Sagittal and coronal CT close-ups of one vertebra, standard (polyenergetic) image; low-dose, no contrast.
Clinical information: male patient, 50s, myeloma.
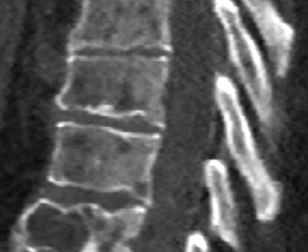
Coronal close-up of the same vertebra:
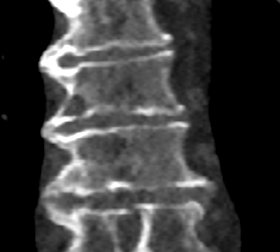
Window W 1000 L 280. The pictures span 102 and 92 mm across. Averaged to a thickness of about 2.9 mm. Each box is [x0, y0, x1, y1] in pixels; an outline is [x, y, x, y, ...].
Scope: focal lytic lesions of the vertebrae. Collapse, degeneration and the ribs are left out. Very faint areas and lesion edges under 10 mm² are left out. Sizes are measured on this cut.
Region: thoracic spine.
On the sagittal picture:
Lytic lesion, 8 by 4 mm, at [138, 6, 156, 27]. 11 by 8 mm lytic lesion, outline [76, 78, 84, 79, 86, 94, 94, 93, 99, 96, 97, 104, 74, 102, 75, 96, 70, 90]. Lytic lesion, 10 by 4 mm, outline [123, 82, 128, 82, 131, 88, 131, 107, 119, 111, 118, 98]. 8 by 6 mm lytic lesion, at [64, 165, 86, 182]. Lytic lesion, 8 by 5 mm, at [65, 134, 87, 149]. 4 by 4 mm lytic lesion, at [135, 183, 146, 195]. Partly shown lytic lesion, outline [41, 207, 56, 210, 61, 221, 65, 221, 72, 212, 82, 213, 86, 209, 104, 220, 105, 224, 82, 239, 75, 251, 57, 251, 51, 246, 33, 241, 26, 228, 29, 217].
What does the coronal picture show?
12 by 6 mm lytic lesion, outline [109, 2, 117, 4, 125, 14, 125, 21, 117, 37, 111, 33, 111, 17, 106, 9]. 8 by 6 mm lytic lesion, outline [75, 95, 83, 98, 84, 109, 79, 115, 68, 115, 64, 112, 67, 104]. 12 by 9 mm lytic lesion, outline [124, 78, 130, 78, 137, 92, 144, 97, 142, 104, 130, 107, 128, 95, 116, 100, 111, 99, 110, 94, 114, 91, 115, 85]. 7 by 5 mm lytic lesion, at [108, 138, 125, 156]. 7 by 5 mm lytic lesion, at [115, 165, 134, 181]. Lytic lesion, partly shown, in 3 parts, outline [162, 209, 175, 211, 176, 217, 184, 228, 180, 241, 186, 251, 154, 251, 150, 245, 157, 234, 154, 227, 158, 218, 156, 213], outline [135, 213, 140, 216, 137, 239, 129, 251, 123, 251, 120, 246, 120, 237, 117, 234, 117, 221] and outline [94, 223, 110, 239, 113, 251, 89, 251, 85, 244].
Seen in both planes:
The lesion at [70, 78, 99, 104] (sagittal) is the one at [110, 78, 144, 107] (coronal): 10 mm front to back, 11 mm side to side, 10 mm tall.
The lesion at [64, 165, 86, 182] (sagittal) is the one at [115, 165, 134, 181] (coronal): 7 mm front to back, 6 mm side to side, 6 mm tall.
Sagittal [65, 134, 87, 149] matches coronal [108, 138, 125, 156]; AP 7 mm, transverse 6 mm, craniocaudal 6 mm.